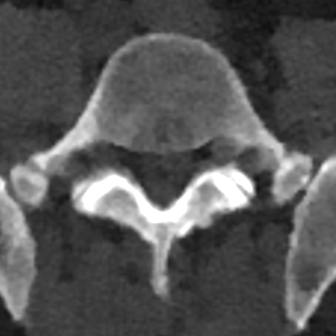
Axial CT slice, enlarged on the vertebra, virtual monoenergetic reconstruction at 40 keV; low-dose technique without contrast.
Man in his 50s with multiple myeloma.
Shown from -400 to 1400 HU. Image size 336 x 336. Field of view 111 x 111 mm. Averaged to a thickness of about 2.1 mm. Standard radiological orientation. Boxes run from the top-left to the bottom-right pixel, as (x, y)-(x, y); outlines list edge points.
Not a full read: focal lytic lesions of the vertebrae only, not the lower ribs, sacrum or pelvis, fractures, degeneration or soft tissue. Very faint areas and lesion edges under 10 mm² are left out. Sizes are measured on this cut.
Lumbar spine.
Level: L5.
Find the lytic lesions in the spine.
No lytic lesion is recorded on this cut.